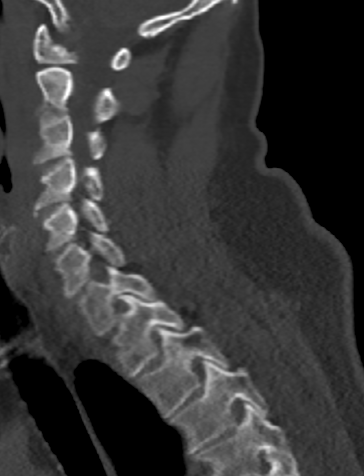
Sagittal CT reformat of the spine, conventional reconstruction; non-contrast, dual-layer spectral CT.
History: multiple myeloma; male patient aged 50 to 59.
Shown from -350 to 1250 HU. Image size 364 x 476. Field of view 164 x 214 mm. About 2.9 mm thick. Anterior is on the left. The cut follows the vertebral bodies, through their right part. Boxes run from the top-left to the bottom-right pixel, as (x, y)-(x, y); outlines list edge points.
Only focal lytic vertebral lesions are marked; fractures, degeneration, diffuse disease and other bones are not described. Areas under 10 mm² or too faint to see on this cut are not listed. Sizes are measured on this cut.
The image shows C1 to T5.
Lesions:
[{"label": "osteolytic lesion", "size": "6 x 3 mm", "location": "(186, 335)-(199, 342)"}]